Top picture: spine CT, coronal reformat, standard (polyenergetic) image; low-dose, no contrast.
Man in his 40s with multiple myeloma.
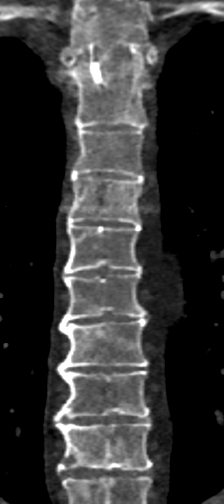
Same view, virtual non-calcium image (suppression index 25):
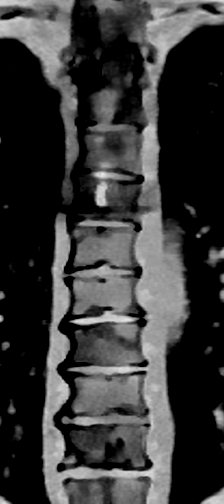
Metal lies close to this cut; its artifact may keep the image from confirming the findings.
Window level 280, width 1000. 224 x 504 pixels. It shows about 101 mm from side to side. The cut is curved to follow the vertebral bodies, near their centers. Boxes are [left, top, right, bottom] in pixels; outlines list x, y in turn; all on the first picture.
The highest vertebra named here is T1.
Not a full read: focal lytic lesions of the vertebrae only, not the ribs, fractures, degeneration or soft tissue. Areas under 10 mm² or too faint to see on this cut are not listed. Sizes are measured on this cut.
Levels shown: T1 to T11.
Lesions:
1.0 x 0.4 cm osteolytic lesion, at [97, 183, 106, 204].
0.5 x 0.3 cm osteolytic lesion, at [64, 456, 74, 462].